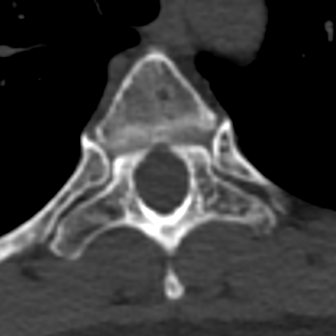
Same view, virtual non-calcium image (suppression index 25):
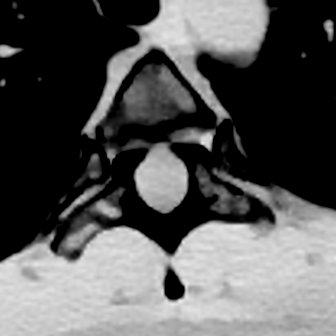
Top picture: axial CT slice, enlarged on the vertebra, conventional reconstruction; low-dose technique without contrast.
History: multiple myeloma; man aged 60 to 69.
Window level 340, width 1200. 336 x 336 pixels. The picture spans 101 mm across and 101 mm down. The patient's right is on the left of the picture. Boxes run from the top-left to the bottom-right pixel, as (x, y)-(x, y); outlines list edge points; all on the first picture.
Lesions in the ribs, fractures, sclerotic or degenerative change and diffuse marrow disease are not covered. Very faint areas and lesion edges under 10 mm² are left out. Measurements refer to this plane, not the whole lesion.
Thoracic spine.
Levels in the slice: T4 and T5.
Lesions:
No lytic lesion was outlined on this cut.